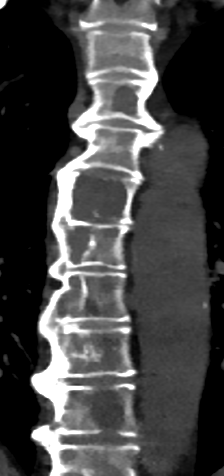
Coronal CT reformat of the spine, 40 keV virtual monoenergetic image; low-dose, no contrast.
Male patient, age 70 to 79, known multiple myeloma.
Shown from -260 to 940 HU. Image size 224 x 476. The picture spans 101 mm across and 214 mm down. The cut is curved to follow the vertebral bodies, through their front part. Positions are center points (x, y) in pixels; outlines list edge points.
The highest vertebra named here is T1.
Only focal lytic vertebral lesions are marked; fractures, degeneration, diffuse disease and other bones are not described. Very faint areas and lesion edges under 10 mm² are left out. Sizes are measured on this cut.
The image shows T1 to T10.
Spine lesions on this image:
Partly shown focal lytic lesion, at center (121, 3). Focal lytic lesion, 15 mm, at center (123, 100). Focal lytic lesion, 18 mm, at center (121, 150). 27 mm focal lytic lesion, outline (82, 174) (108, 176) (122, 183) (126, 189) (126, 202) (119, 216) (100, 215) (95, 211) (88, 215) (78, 215) (71, 211) (73, 189). Focal lytic lesion, 18 mm, at center (78, 245). Focal lytic lesion, 20 mm, at center (69, 295). 10 mm focal lytic lesion, at center (93, 306). 7 mm focal lytic lesion, at center (106, 285). 17 mm focal lytic lesion, at center (110, 350). 23 mm focal lytic lesion, outline (98, 390) (115, 390) (117, 392) (118, 401) (124, 407) (124, 420) (120, 425) (121, 430) (101, 430) (92, 417) (90, 408) (84, 402) (84, 397).
In all, ten focal lytic lesions on this image.